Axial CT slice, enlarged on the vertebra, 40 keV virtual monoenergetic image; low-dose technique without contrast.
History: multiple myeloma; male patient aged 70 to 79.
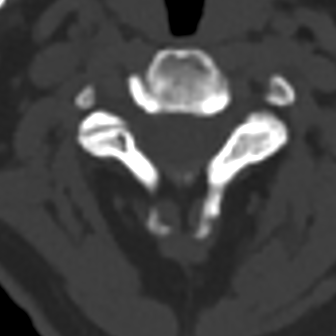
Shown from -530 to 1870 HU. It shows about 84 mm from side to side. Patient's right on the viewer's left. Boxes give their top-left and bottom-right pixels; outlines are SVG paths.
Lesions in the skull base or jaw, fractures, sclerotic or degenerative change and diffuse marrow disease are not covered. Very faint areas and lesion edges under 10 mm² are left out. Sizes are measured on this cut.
Levels in the slice: C2 and C3.
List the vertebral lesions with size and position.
No lytic lesion was outlined on this cut.